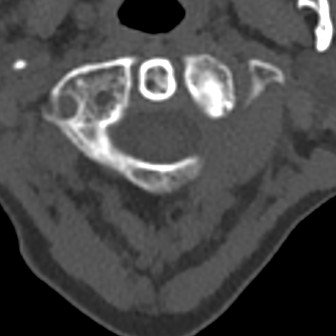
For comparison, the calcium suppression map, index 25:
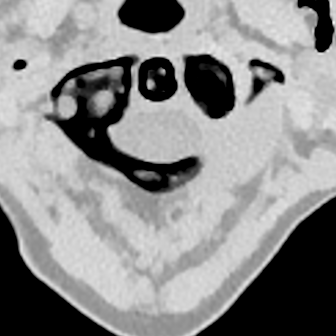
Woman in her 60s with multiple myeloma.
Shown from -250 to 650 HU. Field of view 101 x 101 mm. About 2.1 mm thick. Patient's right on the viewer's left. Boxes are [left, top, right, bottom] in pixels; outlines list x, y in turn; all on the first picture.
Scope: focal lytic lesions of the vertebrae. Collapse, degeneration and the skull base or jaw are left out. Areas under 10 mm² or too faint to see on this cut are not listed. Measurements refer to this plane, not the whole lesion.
First image: transverse CT image centered on the spine, virtual monoenergetic reconstruction at 80 keV; non-contrast, dual-layer spectral CT.
Levels in the slice: C1 and C2.
Vertebra: [45, 55, 284, 191].
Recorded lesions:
No focal lytic lesion is marked on this image.